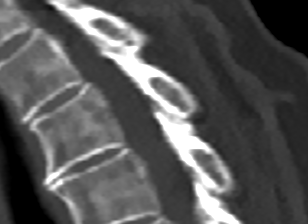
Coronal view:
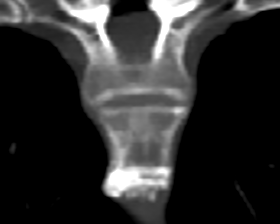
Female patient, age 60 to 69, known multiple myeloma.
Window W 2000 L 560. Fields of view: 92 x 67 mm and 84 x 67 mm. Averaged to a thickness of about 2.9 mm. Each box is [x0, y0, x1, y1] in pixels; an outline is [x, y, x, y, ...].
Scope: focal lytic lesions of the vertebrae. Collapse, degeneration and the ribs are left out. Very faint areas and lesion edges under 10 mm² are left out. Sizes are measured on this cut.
Spine CT, one level in sagittal and coronal reformats, monoenergetic 40 keV image; low-dose, no contrast.
The pictures show the thoracic spine.
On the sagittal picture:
4 by 3 mm osteolytic lesion, at [23, 72, 35, 83]. Osteolytic lesion, 7 by 3 mm, at [56, 143, 66, 165]. Partly shown osteolytic lesion, at [82, 197, 97, 223].
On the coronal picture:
Osteolytic lesion, 10 by 7 mm, at [132, 143, 161, 166].
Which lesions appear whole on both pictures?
The lesion at [56, 143, 66, 165] (sagittal) is the one at [132, 143, 161, 166] (coronal): 3 mm front to back, 9 mm side to side, 7 mm tall.